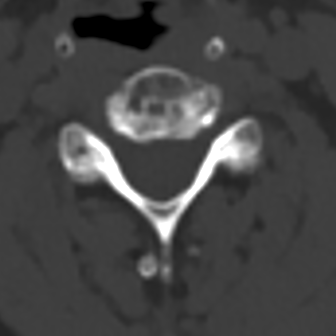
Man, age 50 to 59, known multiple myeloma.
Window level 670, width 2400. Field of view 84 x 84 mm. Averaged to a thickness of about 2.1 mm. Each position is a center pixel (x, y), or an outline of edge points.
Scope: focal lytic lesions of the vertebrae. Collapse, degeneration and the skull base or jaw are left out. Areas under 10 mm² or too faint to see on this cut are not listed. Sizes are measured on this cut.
Transverse CT image centered on the spine, virtual monoenergetic reconstruction at 40 keV; non-contrast, dual-layer spectral CT.
The slice lies in the cervical spine.
Levels in the slice: C4 and C5.
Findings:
| Label | Size on this cut | Position |
|---|---|---|
| lytic lesion | 1.4 x 0.7 cm | outline (149, 76) (175, 76) (183, 85) (173, 95) (167, 95) (155, 87) (143, 95) (140, 105) (133, 109) (129, 99) (138, 81) |